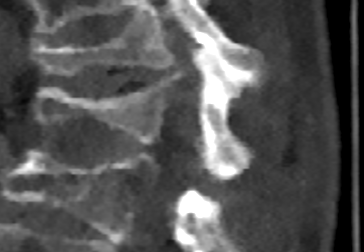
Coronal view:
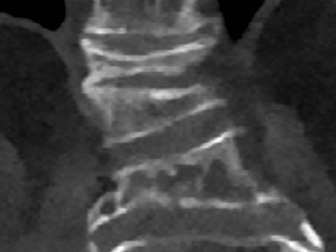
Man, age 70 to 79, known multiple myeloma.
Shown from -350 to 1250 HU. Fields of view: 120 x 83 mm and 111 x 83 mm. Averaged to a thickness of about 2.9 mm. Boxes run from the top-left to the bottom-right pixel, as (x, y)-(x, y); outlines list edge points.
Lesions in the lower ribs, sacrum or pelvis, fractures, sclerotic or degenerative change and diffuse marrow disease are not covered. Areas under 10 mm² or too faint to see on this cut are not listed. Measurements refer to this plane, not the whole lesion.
Sagittal and coronal CT close-ups of one vertebra, 40 keV virtual monoenergetic image; non-contrast, dual-layer spectral CT.
Region: thoracic and lumbar spine.
Centered on L1. Also in view: T11, T12, L2 and L3.
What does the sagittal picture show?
Partly shown osteolytic lesion, in 2 parts, (46, 0)-(68, 15) and (76, 0)-(97, 6). Osteolytic lesion, 9 x 6 mm, at (42, 98)-(68, 118). Osteolytic lesion, 15 x 5 mm, outline (41, 174) (53, 176) (52, 186) (20, 191) (13, 191) (10, 187) (10, 182) (14, 178). Osteolytic lesion, partly shown, at (21, 244)-(40, 251).
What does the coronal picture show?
Osteolytic lesion, partly shown, in 2 parts, (167, 0)-(182, 11) and (134, 0)-(153, 9). 14 x 6 mm osteolytic lesion, outline (185, 97) (192, 100) (193, 108) (178, 113) (175, 118) (163, 118) (162, 116) (167, 114) (165, 111) (161, 111) (158, 116) (151, 114) (151, 109) (160, 108) (172, 99). 6 x 4 mm osteolytic lesion, at (100, 201)-(114, 213). Osteolytic lesion, 12 x 10 mm, in 2 parts (size of the first), outline (214, 160) (223, 164) (226, 179) (235, 189) (227, 190) (222, 196) (207, 194) (203, 189) (206, 184) (203, 180) and outline (177, 165) (196, 165) (202, 170) (186, 180) (175, 183) (171, 188) (162, 190) (156, 181) (159, 173) (175, 175).
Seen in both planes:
Sagittal (42, 98)-(68, 118) matches coronal (151, 97)-(193, 119); AP 9 mm, transverse 14 mm, craniocaudal 7 mm.